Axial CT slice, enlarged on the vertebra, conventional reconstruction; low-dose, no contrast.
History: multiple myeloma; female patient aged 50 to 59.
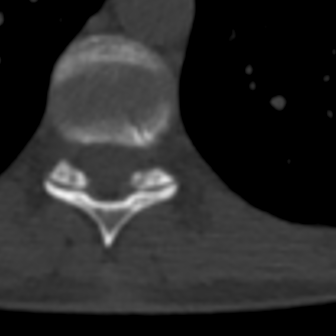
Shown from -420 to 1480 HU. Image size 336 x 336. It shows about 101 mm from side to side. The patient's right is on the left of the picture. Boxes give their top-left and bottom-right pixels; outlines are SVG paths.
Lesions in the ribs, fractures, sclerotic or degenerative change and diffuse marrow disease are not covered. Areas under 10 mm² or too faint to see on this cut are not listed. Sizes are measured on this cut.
The slice lies in the thoracic spine.
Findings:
No focal lytic lesion is marked on this image.